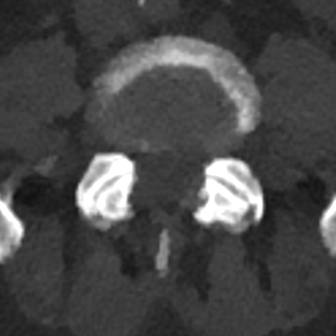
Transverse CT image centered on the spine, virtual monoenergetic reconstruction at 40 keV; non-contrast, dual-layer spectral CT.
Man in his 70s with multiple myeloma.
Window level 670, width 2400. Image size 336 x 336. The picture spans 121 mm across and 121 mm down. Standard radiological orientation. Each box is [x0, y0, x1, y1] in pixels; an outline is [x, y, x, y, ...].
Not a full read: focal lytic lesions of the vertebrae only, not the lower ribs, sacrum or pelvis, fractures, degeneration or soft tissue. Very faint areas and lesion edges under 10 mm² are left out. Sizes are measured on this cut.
Lumbar spine.
Levels in the slice: L4 and L5.
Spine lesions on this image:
No lytic lesion is recorded on this cut.